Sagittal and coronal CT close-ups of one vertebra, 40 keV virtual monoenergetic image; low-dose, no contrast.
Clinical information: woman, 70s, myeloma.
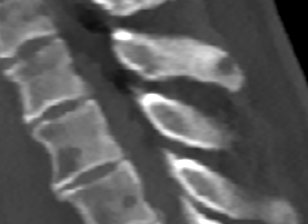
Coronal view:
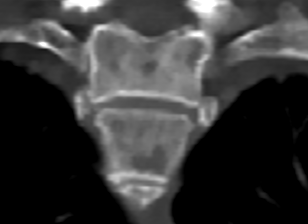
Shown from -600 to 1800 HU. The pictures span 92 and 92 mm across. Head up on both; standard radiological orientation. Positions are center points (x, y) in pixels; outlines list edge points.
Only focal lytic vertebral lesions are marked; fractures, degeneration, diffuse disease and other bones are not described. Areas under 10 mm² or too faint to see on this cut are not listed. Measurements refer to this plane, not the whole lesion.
Region: cervical and thoracic spine.
Centered on T2. Also in view: C7, T1, T3 and T4.
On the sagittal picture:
- Focal lytic lesion, 10 x 6 mm, outline (66, 148) (77, 148) (80, 152) (74, 160) (74, 170) (62, 177) (59, 175) (59, 151).
- Focal lytic lesion, partly visible, at center (102, 215).
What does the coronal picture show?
- Focal lytic lesion, 11 x 8 mm, outline (155, 147) (164, 149) (164, 170) (156, 173) (148, 169) (136, 169) (133, 166) (133, 157) (150, 156).
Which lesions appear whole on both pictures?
Sagittal center (69, 162) matches coronal center (148, 160); AP 6 mm, transverse 9 mm, craniocaudal 9 mm.